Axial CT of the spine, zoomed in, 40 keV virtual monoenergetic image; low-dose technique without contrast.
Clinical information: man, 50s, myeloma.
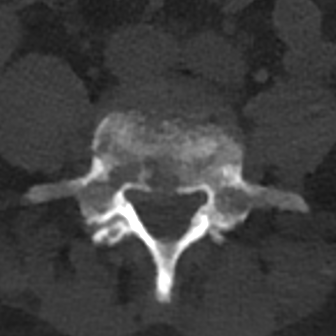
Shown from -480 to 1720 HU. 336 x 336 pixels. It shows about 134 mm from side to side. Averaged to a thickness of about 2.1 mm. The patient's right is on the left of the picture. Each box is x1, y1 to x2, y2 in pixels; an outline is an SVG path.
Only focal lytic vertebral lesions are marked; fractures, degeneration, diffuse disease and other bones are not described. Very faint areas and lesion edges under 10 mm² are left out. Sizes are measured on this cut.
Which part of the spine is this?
Region: lumbar spine.
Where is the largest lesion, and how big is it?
16 by 10 mm focal osteolytic lesion, in 2 parts (size of the first), x1=110 y1=162 x2=139 y2=192 and outline M149 157L158 161V170L164 178H168L171 182L173 176H176L180 184L178 186L171 185L168 191L160 185L150 186L146 181L154 174V166L146 168L143 163Z.